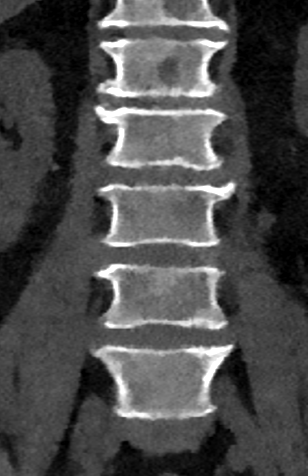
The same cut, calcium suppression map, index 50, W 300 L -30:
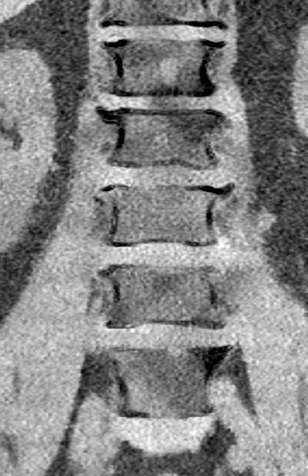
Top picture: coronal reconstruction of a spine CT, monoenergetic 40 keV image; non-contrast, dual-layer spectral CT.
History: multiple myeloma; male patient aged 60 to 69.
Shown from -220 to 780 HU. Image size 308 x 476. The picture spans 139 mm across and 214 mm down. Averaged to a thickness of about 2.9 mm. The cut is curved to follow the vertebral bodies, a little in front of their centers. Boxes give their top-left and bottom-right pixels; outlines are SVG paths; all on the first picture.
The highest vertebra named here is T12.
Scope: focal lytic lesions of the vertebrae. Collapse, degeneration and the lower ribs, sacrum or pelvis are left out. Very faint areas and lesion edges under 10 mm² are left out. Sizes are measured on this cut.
Levels shown: T12 to L5.
Findings:
- Lytic lesion, partly visible, outline M165 0L199 1L197 3V8L194 11L187 12L183 19H179L163 6Z.
- Lytic lesion, 1.3 x 0.9 cm, outline M168 58H177L175 62L176 66L174 68L177 71L174 74L177 76L171 79L176 82L171 84L164 83L160 77L163 73L158 69L160 63Z.